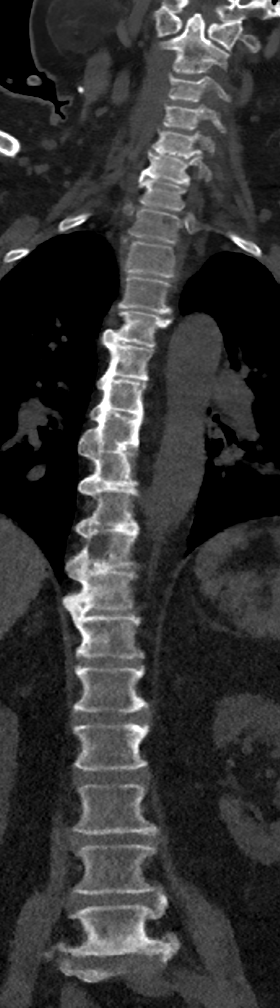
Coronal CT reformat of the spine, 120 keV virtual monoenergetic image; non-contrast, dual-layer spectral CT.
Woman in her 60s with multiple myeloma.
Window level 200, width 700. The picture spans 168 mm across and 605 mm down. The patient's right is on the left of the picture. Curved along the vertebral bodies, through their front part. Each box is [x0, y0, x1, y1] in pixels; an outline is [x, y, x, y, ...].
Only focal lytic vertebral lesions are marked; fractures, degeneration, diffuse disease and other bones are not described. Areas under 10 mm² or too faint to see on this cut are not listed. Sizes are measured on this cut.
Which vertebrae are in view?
The image shows C1 to L5.
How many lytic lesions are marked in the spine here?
Five osteolytic lesions.
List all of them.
- Osteolytic lesion, 1.3 x 0.6 cm, at [184, 48, 205, 57].
- Osteolytic lesion, 0.6 x 0.5 cm, at [185, 113, 194, 121].
- Osteolytic lesion, 0.9 x 0.5 cm, at [162, 216, 174, 228].
- Osteolytic lesion, 0.6 x 0.5 cm, at [102, 465, 111, 472].
- Osteolytic lesion, 1.8 x 1.2 cm, outline [107, 534, 111, 534, 111, 543, 108, 549, 101, 556, 95, 556, 90, 553, 88, 551, 88, 546, 91, 538, 94, 535].